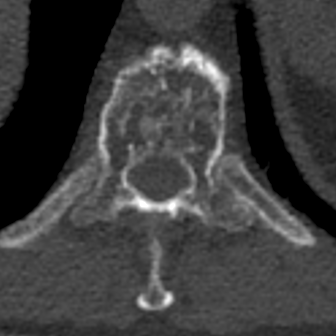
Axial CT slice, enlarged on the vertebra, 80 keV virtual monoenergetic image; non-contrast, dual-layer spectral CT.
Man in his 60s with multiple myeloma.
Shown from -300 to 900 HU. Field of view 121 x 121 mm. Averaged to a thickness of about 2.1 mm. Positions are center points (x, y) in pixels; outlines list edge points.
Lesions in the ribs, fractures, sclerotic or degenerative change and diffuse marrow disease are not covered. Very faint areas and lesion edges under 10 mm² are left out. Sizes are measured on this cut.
The slice lies in the thoracic spine.
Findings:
36 by 14 mm osteolytic lesion, seen as 5 separate areas, of which the first was measured, outline (123, 100) (126, 108) (116, 120) (117, 131) (122, 136) (126, 132) (127, 121) (132, 115) (131, 108) (141, 104) (144, 111) (136, 125) (144, 137) (144, 143) (126, 145) (128, 154) (125, 165) (117, 174) (117, 184) (112, 197) (106, 198) (105, 183) (113, 172) (108, 151) (108, 118) (113, 115) (113, 110), outline (173, 69) (179, 71) (187, 69) (197, 76) (203, 77) (218, 98) (217, 108) (212, 111) (209, 106) (203, 106) (195, 111) (192, 108) (192, 90) (190, 87) (184, 87) (178, 95) (171, 92) (164, 75) (165, 72), outline (198, 118) (209, 124) (215, 138) (215, 145) (207, 151) (207, 159) (202, 169) (206, 183) (203, 187) (197, 183) (197, 173) (186, 158) (187, 153) (194, 153) (199, 148) (186, 134) (184, 127) (192, 131) (194, 122), center (142, 80) and center (160, 108).
Summary: one osteolytic lesion.